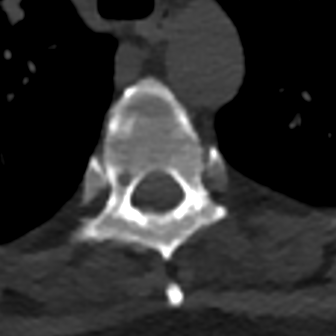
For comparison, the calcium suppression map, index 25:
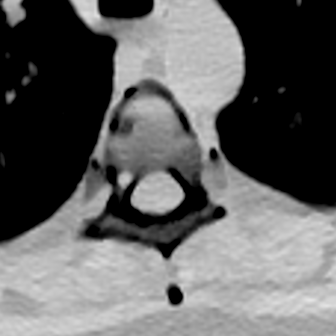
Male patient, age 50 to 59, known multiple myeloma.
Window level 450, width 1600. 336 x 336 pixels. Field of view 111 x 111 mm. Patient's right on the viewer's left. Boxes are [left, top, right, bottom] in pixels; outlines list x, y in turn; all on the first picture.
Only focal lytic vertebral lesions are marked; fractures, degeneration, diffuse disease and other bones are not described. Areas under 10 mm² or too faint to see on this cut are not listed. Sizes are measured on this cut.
First image: axial CT of the spine, zoomed in, monoenergetic 40 keV image; low-dose, no contrast.
Region: thoracic spine.
Recorded lesions:
[{"label": "focal lytic lesion", "size": "0.4 x 0.4 cm", "location": "[118, 174, 129, 185]"}]